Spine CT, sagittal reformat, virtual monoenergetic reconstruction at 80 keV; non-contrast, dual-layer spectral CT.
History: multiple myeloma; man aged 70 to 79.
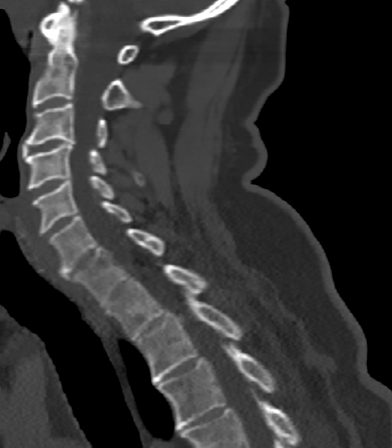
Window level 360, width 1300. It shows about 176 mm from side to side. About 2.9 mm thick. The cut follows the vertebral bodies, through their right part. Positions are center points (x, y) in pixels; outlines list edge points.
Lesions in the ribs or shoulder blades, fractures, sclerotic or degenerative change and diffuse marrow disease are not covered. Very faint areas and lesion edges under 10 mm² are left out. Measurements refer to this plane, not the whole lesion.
The image shows C1 to T4.
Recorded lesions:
Lytic lesion, 0.4 x 0.4 cm, at center (139, 319).
In all, one lytic lesion on this image.